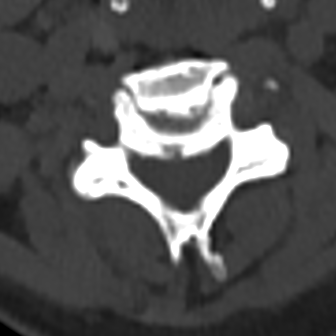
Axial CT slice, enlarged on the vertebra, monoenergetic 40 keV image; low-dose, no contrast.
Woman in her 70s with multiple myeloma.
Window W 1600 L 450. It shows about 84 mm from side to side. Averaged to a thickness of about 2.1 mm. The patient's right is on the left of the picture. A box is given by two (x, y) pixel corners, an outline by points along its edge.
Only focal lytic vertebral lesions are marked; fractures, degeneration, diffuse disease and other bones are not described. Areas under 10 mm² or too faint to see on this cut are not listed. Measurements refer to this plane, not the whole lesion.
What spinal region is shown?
The slice lies in the cervical spine.
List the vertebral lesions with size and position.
No lytic lesion is recorded on this cut.